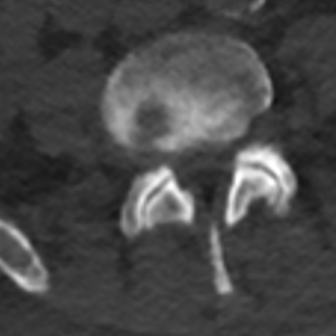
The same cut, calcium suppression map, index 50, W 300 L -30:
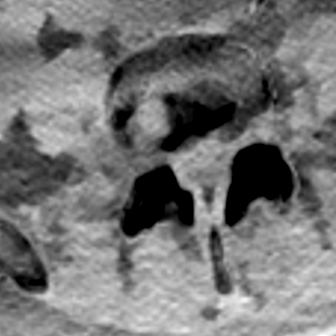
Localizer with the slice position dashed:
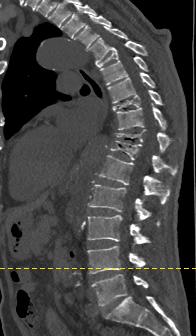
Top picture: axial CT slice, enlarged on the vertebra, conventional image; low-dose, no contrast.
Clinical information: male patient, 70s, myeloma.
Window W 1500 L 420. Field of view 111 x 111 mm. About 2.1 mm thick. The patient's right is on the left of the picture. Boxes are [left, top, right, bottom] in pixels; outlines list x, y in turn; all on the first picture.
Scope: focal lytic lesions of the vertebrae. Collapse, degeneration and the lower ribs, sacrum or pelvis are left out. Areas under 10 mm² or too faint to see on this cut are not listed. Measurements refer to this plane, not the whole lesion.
Levels in the slice: L4 and L5.
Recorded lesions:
No lytic lesion was outlined on this cut.